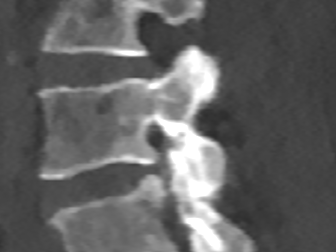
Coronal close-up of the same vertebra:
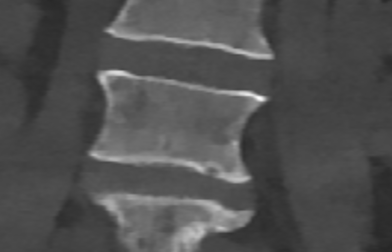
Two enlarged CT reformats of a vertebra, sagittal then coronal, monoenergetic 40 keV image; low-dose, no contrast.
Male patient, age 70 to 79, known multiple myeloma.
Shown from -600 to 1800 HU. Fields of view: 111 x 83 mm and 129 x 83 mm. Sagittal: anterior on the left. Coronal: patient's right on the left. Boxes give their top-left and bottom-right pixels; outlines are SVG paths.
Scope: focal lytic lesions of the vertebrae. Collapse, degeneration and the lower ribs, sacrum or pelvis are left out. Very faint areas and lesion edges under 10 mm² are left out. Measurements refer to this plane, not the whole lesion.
Region: lumbar spine.
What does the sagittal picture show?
| Label | Size on this cut | Position |
|---|---|---|
| lytic lesion | partly shown | x1=87 y1=0 x2=112 y2=22 |
| lytic lesion | 17 by 8 mm | in 2 parts (size of the first), outline M61 95L68 100L67 105L71 109V116L80 122L83 132L80 142L65 138L63 116L52 122L53 108L57 105V99Z and x1=95 y1=96 x2=112 y2=113 |
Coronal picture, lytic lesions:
| Finding | Size | Location |
|---|---|---|
| lytic lesion | 15 by 8 mm | outline M141 85L149 96V108L141 111V125L135 128L130 125V121L124 116L121 108L133 102L136 86Z |